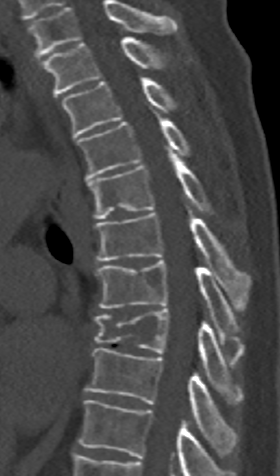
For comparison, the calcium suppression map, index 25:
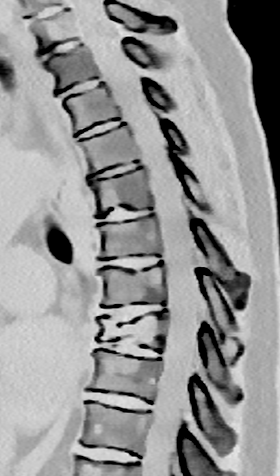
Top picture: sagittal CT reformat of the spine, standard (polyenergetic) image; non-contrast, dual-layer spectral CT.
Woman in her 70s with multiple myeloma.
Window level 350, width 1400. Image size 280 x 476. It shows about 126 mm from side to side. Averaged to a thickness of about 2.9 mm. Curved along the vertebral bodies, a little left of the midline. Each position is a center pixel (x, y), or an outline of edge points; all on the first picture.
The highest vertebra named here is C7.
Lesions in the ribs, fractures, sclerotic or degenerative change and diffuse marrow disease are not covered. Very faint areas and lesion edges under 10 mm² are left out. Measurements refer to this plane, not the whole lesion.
Vertebrae in view: C7 to T11.
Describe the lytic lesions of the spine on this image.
8 x 6 mm focal lytic lesion, at center (54, 30). 12 x 8 mm focal lytic lesion, at center (109, 194); about 70 HU inside. 5 x 3 mm focal lytic lesion, at center (149, 235). 10 x 7 mm focal lytic lesion, at center (154, 278); about 50 HU inside. Focal lytic lesion, 26 x 12 mm, at center (130, 330); about 50 HU inside. Focal lytic lesion, 11 x 7 mm, at center (130, 366); about 90 HU inside. Focal lytic lesion, 4 x 3 mm, at center (97, 429). 8 x 4 mm focal lytic lesion, at center (141, 424). Partly visible focal lytic lesion, at center (92, 470).
Summary: nine focal lytic lesions.